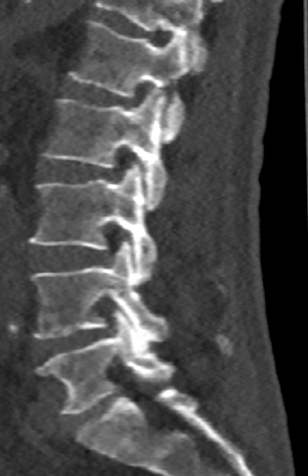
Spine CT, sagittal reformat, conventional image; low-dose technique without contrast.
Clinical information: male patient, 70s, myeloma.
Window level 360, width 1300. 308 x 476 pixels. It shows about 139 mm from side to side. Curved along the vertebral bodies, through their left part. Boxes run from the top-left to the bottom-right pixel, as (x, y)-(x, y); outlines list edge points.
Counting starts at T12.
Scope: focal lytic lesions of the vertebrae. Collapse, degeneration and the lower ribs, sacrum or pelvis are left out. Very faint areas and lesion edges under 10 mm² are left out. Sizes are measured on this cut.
The image shows T12 to L5.
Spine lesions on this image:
[{"label": "focal lytic lesion", "size": "partly visible", "location": "(103, 0)-(152, 7)", "density": "about 100 HU inside"},
{"label": "focal lytic lesion", "size": "9 by 6 mm", "location": "(90, 50)-(110, 62)"}]